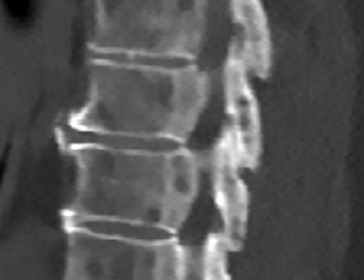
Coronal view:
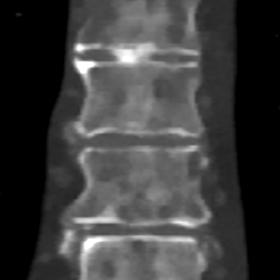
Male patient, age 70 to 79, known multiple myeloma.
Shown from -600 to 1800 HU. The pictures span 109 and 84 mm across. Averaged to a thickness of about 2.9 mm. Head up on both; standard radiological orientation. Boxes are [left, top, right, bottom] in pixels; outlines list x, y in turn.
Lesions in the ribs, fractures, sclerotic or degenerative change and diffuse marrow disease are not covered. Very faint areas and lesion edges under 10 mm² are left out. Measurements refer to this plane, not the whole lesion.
Two enlarged CT reformats of a vertebra, sagittal then coronal, monoenergetic 40 keV image; low-dose technique without contrast.
Region: thoracic spine.
Centered on T8. Also in view: T7, T9 and T10.
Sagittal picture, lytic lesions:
[{"label": "focal osteolytic lesion", "size": "partly visible", "location": "[104, 0, 122, 16]"},
{"label": "focal osteolytic lesion", "size": "6 x 4 mm", "location": "[143, 30, 158, 46]"},
{"label": "focal osteolytic lesion", "size": "partly visible", "location": "[179, 0, 193, 10]"},
{"label": "focal osteolytic lesion", "size": "10 x 7 mm", "location": "[143, 83, 171, 106]"},
{"label": "focal osteolytic lesion", "size": "7 x 5 mm", "location": "[98, 152, 113, 174]"},
{"label": "focal osteolytic lesion", "size": "4 x 3 mm", "location": "[147, 208, 158, 222]"},
{"label": "focal osteolytic lesion", "size": "5 x 3 mm", "location": "[176, 176, 187, 190]"},
{"label": "focal osteolytic lesion", "size": "partly visible", "location": "seen as 2 separate areas, [110, 246, 132, 279] and [88, 260, 100, 279]"}]
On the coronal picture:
[{"label": "focal osteolytic lesion", "size": "partly visible", "location": "[81, 0, 117, 42]"},
{"label": "focal osteolytic lesion", "size": "partly visible", "location": "[166, 0, 185, 42]"},
{"label": "focal osteolytic lesion", "size": "9 x 6 mm", "location": "[152, 78, 177, 99]"},
{"label": "focal osteolytic lesion", "size": "6 x 4 mm", "location": "[159, 205, 177, 218]"},
{"label": "focal osteolytic lesion", "size": "8 x 4 mm", "location": "[188, 152, 200, 178]"},
{"label": "focal osteolytic lesion", "size": "5 x 3 mm", "location": "[102, 262, 115, 276]"}]
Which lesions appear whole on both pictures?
The lesion at [143, 83, 171, 106] (sagittal) is the one at [152, 78, 177, 99] (coronal): 8 mm front to back, 8 mm side to side, 7 mm tall.
The lesion at [147, 208, 158, 222] (sagittal) is the one at [159, 205, 177, 218] (coronal): 3 mm front to back, 6 mm side to side, 4 mm tall.
Sagittal [176, 176, 187, 190] matches coronal [188, 152, 200, 178]; AP 3 mm, transverse 4 mm, craniocaudal 8 mm.